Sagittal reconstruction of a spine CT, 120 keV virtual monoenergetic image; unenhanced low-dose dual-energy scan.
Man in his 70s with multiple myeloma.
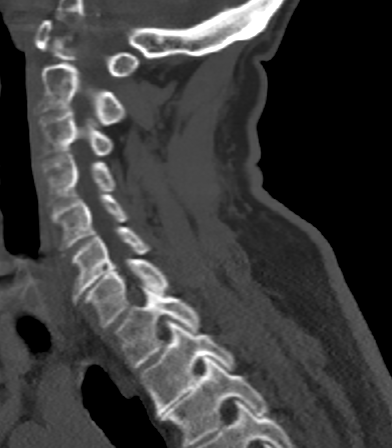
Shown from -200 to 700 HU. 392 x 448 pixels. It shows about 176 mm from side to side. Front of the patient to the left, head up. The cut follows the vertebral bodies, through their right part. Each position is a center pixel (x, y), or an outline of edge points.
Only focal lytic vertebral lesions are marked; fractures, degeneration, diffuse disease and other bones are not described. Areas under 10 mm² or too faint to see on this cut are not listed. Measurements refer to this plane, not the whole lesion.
Vertebrae in view: C1 to T4.
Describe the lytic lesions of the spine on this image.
- Lytic lesion, 0.6 x 0.4 cm, at center (52, 130).